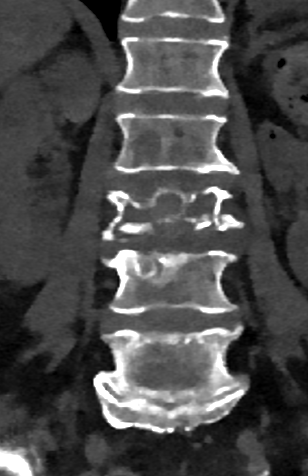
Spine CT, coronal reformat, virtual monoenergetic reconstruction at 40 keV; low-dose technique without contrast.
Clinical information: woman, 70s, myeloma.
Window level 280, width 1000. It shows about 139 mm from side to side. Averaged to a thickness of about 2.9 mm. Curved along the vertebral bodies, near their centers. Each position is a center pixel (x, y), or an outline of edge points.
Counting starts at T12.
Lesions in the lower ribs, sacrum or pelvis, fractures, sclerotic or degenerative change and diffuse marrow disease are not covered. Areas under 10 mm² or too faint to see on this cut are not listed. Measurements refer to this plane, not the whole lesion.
The image shows T12 to L5.
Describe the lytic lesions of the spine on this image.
Focal lytic lesion, 4 by 3 mm, at center (188, 56). Focal lytic lesion, 18 by 14 mm, outline (146, 129) (153, 131) (156, 134) (156, 141) (160, 142) (160, 150) (155, 152) (159, 148) (157, 146) (151, 146) (149, 148) (151, 151) (149, 154) (151, 163) (144, 161) (133, 166) (135, 162) (133, 158) (135, 145) (133, 144) (132, 147) (129, 148) (129, 136) (131, 136) (130, 140) (133, 141). Focal lytic lesion, 48 by 18 mm, outline (209, 193) (213, 193) (216, 199) (214, 208) (209, 213) (205, 212) (192, 218) (191, 221) (195, 224) (192, 227) (155, 229) (151, 220) (144, 223) (127, 221) (121, 223) (119, 230) (136, 237) (118, 237) (117, 224) (122, 219) (122, 211) (129, 205) (139, 210) (149, 209) (153, 214) (159, 195) (174, 194) (183, 205) (188, 206) (197, 196).
Total: three focal lytic lesions. Largest: 48 by 18 mm.